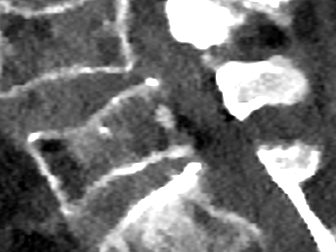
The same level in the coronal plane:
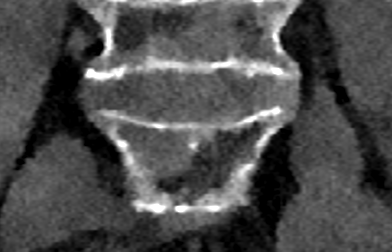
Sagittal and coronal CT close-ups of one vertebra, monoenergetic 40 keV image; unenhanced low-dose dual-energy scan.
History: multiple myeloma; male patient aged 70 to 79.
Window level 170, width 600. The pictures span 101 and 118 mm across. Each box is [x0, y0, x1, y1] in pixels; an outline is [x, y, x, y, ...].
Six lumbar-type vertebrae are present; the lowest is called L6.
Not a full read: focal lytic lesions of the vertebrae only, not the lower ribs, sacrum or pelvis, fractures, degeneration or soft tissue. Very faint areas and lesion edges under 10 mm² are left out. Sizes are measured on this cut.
Region: lumbar spine.
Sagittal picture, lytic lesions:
[{"label": "osteolytic lesion", "size": "partly shown", "location": "[0, 15, 25, 42]"},
{"label": "osteolytic lesion", "size": "7 x 5 mm", "location": "[33, 19, 50, 40]"},
{"label": "osteolytic lesion", "size": "12 x 9 mm", "location": "[89, 35, 122, 66]"},
{"label": "osteolytic lesion", "size": "21 x 8 mm", "location": "outline [49, 139, 62, 141, 72, 152, 70, 157, 76, 166, 70, 173, 85, 180, 85, 192, 81, 198, 75, 198, 58, 187, 64, 181, 51, 169, 50, 163, 41, 152, 41, 141]"},
{"label": "osteolytic lesion", "size": "16 x 11 mm", "location": "[126, 111, 169, 156]"}]
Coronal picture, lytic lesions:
[{"label": "osteolytic lesion", "size": "25 x 14 mm", "location": "outline [121, 7, 157, 10, 164, 14, 177, 10, 181, 14, 181, 21, 173, 30, 165, 30, 160, 26, 156, 31, 148, 31, 141, 43, 133, 50, 127, 50, 123, 56, 117, 56, 118, 62, 115, 63, 117, 46, 114, 42, 114, 31]"},
{"label": "osteolytic lesion", "size": "10 x 8 mm", "location": "in 2 parts (size of the first), [228, 2, 256, 31] and [241, 28, 262, 50]"},
{"label": "osteolytic lesion", "size": "36 x 14 mm", "location": "outline [255, 124, 259, 126, 259, 131, 253, 135, 252, 141, 246, 140, 236, 154, 220, 167, 223, 172, 230, 174, 220, 188, 195, 193, 189, 187, 183, 187, 178, 193, 160, 190, 157, 182, 161, 178, 184, 176, 190, 170, 205, 169, 204, 165, 195, 164, 195, 155, 203, 142, 214, 147, 218, 143, 219, 133, 238, 136]"}]
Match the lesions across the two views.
The lesion at [33, 19, 50, 40] (sagittal) is the one at [114, 7, 181, 63] (coronal): 5 mm front to back, 20 mm side to side, 17 mm tall.
Sagittal [41, 139, 85, 198] matches coronal [157, 124, 259, 193]; AP 13 mm, transverse 31 mm, craniocaudal 21 mm.